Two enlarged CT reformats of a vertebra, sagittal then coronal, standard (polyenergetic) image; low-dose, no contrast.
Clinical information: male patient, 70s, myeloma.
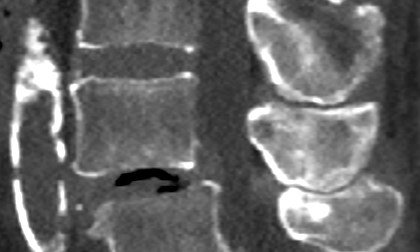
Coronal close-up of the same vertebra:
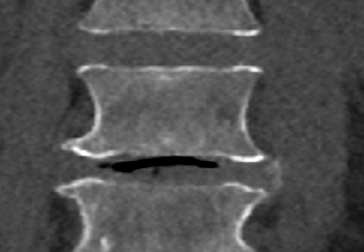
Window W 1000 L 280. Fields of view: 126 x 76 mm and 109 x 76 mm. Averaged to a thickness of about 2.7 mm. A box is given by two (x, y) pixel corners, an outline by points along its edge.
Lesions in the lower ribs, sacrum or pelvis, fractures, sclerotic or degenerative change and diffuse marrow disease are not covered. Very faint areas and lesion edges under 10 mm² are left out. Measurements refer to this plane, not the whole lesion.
Region: lumbar spine.
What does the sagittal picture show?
No focal lytic lesion is marked on this image.
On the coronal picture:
No focal lytic lesion is marked on this image.